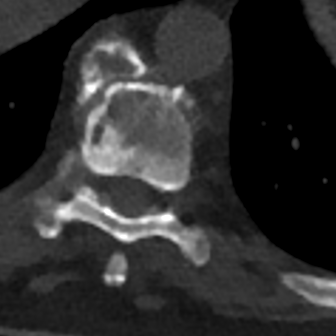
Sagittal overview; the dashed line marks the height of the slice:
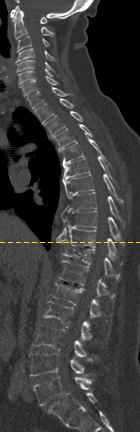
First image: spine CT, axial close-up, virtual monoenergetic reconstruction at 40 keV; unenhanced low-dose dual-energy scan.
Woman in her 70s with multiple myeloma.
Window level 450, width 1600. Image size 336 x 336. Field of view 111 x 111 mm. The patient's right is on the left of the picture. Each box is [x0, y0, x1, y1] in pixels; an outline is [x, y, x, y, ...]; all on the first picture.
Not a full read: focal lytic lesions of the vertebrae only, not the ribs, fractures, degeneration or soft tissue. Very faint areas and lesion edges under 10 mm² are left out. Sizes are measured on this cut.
Levels in the slice: T9, T10 and T11.
T10 lies at [37, 82, 209, 263].
Recorded lesions:
[{"label": "osteolytic lesion", "size": "7 x 4 mm", "location": "[91, 125, 104, 144]"}]